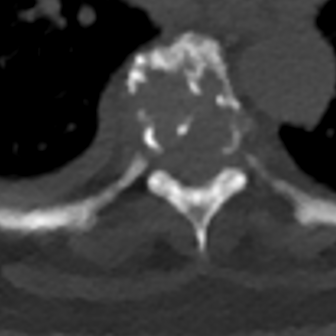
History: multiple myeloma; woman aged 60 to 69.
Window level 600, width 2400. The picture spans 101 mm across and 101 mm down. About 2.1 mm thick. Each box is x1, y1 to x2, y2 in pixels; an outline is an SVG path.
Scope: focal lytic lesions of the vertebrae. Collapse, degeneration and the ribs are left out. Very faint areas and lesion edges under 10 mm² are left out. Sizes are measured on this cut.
Axial CT of the spine, zoomed in, 40 keV virtual monoenergetic image; unenhanced low-dose dual-energy scan.
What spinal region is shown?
Thoracic spine.
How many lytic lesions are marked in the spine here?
One lytic lesion.
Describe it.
33 x 24 mm lytic lesion, outline M149 69L172 76L182 73L191 95L203 93L200 81L211 70L222 82L215 102L220 108L230 109L234 116L228 124V142L216 147L191 136L193 116L189 114L177 122L172 140L164 145L155 136L154 122L135 100L139 86L148 79L145 71Z.